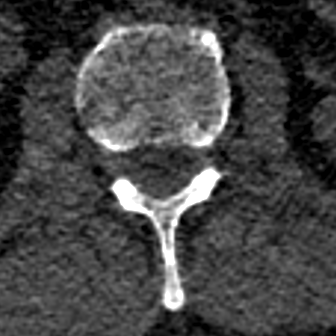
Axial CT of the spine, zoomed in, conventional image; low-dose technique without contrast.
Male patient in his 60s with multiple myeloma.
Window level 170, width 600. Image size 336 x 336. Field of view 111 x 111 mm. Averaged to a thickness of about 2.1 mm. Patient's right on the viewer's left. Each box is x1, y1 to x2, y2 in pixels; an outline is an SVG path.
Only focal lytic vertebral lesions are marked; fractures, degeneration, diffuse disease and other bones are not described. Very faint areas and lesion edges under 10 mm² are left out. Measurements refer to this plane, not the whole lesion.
The slice lies in the lumbar spine.
The slice passes through L2.
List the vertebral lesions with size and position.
1.0 x 0.5 cm focal osteolytic lesion, at x1=80 y1=98 x2=96 y2=127.
1.0 x 0.7 cm focal osteolytic lesion, at x1=130 y1=36 x2=152 y2=59.
0.8 x 0.5 cm focal osteolytic lesion, at x1=166 y1=43 x2=191 y2=59.